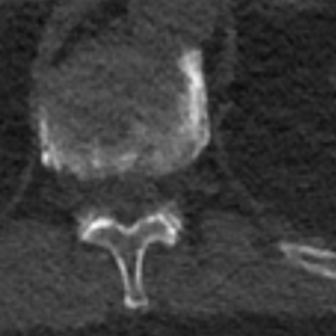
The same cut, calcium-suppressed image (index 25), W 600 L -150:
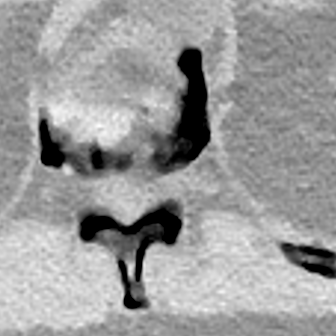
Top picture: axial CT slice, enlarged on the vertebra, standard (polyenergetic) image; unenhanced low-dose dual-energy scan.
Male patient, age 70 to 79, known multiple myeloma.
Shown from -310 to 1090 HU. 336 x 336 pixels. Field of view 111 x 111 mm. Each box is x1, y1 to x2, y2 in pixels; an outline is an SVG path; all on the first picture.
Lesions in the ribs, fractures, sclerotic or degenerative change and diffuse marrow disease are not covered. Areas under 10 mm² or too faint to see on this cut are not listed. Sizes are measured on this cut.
Thoracic spine.
The vertebra's cross-section is at x1=40 y1=63 x2=209 y2=307.
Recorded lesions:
No lytic lesion is recorded on this cut.